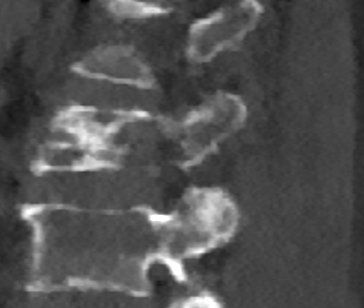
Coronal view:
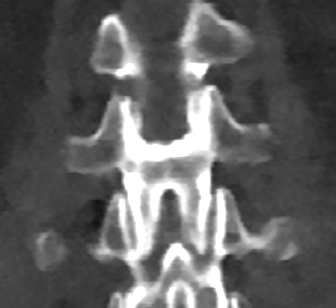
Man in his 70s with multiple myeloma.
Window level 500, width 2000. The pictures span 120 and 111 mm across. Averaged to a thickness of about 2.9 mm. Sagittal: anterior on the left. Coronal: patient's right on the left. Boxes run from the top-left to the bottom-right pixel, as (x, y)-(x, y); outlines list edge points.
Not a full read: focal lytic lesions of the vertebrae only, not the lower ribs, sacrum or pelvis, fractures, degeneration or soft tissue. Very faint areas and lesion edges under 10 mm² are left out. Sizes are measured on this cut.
Two enlarged CT reformats of a vertebra, sagittal then coronal, monoenergetic 40 keV image; unenhanced low-dose dual-energy scan.
Region: lumbar spine.
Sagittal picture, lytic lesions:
| Label | Size on this cut | Position |
|---|---|---|
| osteolytic lesion | 18 x 15 mm | seen as 2 separate areas, of which the first was measured, (113, 119)-(165, 170) and (54, 149)-(79, 165) |
| osteolytic lesion | 6 x 3 mm | (95, 113)-(113, 122) |
| osteolytic lesion | 4 x 3 mm | (199, 133)-(210, 143) |
| osteolytic lesion | 37 x 15 mm | outline (60, 210) (71, 215) (83, 211) (105, 215) (136, 211) (150, 224) (157, 239) (156, 248) (141, 254) (97, 246) (79, 253) (66, 251) (64, 246) (55, 245) (63, 231) (51, 220) (51, 213) |
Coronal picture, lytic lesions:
| Label | Size on this cut | Position |
|---|---|---|
| osteolytic lesion | 6 x 3 mm | (223, 135)-(239, 144) |
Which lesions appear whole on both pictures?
The lesion at (199, 133)-(210, 143) (sagittal) is the one at (223, 135)-(239, 144) (coronal): 4 mm front to back, 5 mm side to side, 3 mm tall.